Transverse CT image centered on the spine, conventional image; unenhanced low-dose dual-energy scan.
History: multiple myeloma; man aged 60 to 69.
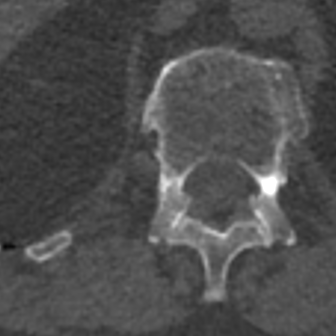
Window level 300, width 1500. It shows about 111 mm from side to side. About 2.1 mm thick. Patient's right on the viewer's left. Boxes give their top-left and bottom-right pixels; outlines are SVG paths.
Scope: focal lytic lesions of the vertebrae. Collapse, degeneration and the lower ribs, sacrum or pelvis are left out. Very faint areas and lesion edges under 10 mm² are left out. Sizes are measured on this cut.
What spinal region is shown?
Thoracic and lumbar spine.
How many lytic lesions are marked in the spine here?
One focal lytic lesion.
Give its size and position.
43 x 36 mm focal lytic lesion, outline M208 57L227 63L220 88L252 75L263 81L269 113L280 131L262 164H247L240 157L229 161L209 150L183 167L182 159L167 152L165 135L172 128L166 121V79L185 73L193 60L206 66Z.